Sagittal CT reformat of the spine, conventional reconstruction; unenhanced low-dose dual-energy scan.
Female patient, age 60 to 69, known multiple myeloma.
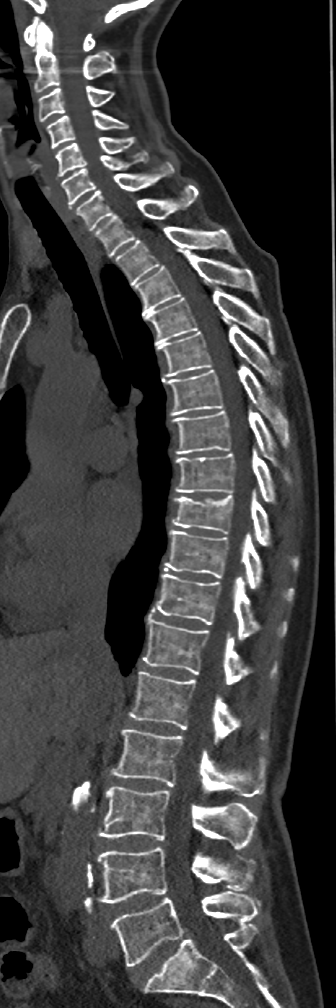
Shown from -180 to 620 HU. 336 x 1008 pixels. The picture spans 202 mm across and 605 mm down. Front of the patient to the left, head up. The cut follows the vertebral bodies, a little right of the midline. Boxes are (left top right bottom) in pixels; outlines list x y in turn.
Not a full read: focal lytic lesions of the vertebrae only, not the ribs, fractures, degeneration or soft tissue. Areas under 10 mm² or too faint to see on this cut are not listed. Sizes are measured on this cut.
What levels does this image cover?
The image shows C1 to L5.
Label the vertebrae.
C1: (23 17 94 50); C2: (34 21 115 91); C3: (38 86 113 121); C4: (47 110 128 147); C5: (56 137 134 175); C6: (62 152 146 206); C7: (77 167 172 230); T1: (95 185 198 255); T2: (116 227 232 284); T3: (136 251 256 315); T4: (145 290 274 352); T5: (158 320 279 383); T6: (168 366 289 446); T7: (174 412 289 479); T8: (176 449 274 500); T9: (173 491 297 565); T10: (165 532 292 601); T11: (156 575 286 639); T12: (142 618 248 684); L1: (129 672 237 737); L2: (113 730 265 796); L3: (99 787 256 849); L4: (98 847 251 902); L5: (111 892 258 965)
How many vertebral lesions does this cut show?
Ten focal lytic lesions.
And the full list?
- Focal lytic lesion, 5 x 3 mm, at (156 315 162 320).
- Focal lytic lesion, 5 x 3 mm, at (204 437 209 444).
- Focal lytic lesion, 6 x 4 mm, at (184 463 190 471).
- Focal lytic lesion, 6 x 3 mm, at (175 556 183 560).
- Focal lytic lesion, 10 x 6 mm, at (162 600 176 609).
- Focal lytic lesion, 6 x 3 mm, at (190 584 196 592).
- Focal lytic lesion, 6 x 2 mm, at (152 637 155 646).
- Focal lytic lesion, 5 x 4 mm, at (178 655 185 661).
- Focal lytic lesion, 5 x 4 mm, at (129 884 136 890).
- Focal lytic lesion, 16 x 10 mm, at (158 905 177 929).